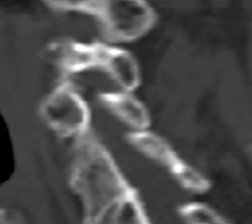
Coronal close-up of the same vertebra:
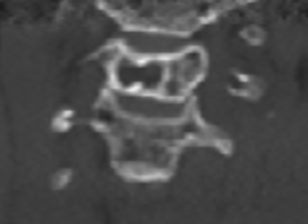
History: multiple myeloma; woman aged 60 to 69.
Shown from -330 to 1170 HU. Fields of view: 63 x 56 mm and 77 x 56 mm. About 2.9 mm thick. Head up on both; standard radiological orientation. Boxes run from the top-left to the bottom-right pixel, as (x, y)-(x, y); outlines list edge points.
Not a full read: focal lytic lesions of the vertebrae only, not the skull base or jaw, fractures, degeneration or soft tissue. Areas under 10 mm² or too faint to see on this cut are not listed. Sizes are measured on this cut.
Sagittal and coronal CT close-ups of one vertebra, standard (polyenergetic) image; unenhanced low-dose dual-energy scan.
Region: cervical spine.
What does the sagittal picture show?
[{"label": "focal lytic lesion", "size": "5 by 3 mm", "location": "(49, 106)-(67, 117)"},
{"label": "focal lytic lesion", "size": "partly shown", "location": "(122, 208)-(133, 223)"}]
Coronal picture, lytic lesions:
[{"label": "focal lytic lesion", "size": "partly shown", "location": "(127, 0)-(155, 17)"},
{"label": "focal lytic lesion", "size": "11 by 6 mm", "location": "(118, 63)-(160, 85)", "density": "attenuation near 10 HU"}]